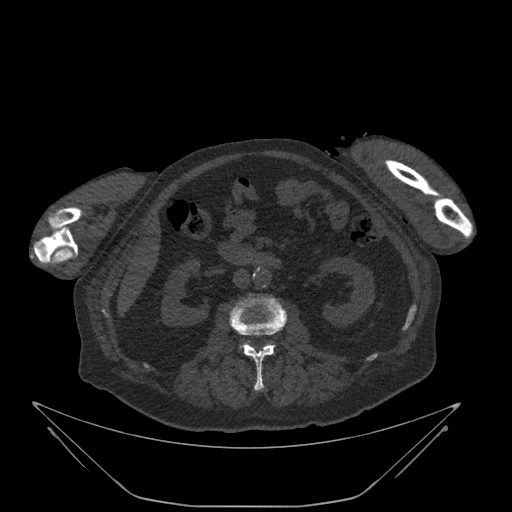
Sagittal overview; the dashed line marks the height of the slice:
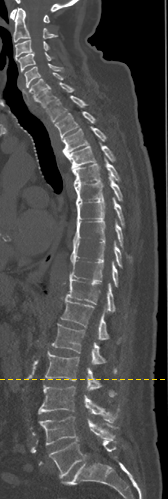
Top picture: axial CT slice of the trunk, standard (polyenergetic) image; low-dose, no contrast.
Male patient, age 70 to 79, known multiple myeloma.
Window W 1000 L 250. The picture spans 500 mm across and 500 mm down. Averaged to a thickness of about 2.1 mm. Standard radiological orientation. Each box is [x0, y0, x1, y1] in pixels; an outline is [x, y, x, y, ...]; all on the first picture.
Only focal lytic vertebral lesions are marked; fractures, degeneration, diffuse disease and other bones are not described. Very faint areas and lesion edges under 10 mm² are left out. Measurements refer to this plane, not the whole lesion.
This is L2.
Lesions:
No focal lytic lesion is marked on this image.